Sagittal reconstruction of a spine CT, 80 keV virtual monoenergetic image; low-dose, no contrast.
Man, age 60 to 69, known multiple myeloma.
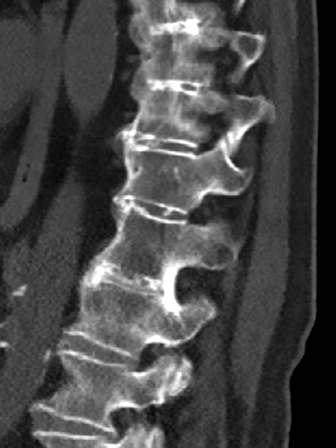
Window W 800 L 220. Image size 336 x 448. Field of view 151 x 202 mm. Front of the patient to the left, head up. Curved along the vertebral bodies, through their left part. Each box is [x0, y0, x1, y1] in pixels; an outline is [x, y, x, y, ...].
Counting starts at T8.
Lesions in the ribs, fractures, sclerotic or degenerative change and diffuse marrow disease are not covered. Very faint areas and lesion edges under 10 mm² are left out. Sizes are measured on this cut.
The image shows T8 to L3.
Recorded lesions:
Osteolytic lesion, partly visible, at [147, 0, 163, 20]. Osteolytic lesion, 15 x 9 mm, at [153, 35, 174, 65]. Osteolytic lesion, 11 x 7 mm, at [149, 92, 167, 110]. Osteolytic lesion, 23 x 16 mm, seen as 2 separate areas, of which the first was measured, [143, 153, 178, 199] and [182, 173, 189, 182]. Osteolytic lesion, 26 x 15 mm, outline [138, 220, 145, 222, 151, 220, 156, 224, 163, 224, 163, 242, 160, 242, 160, 234, 157, 231, 149, 229, 139, 233, 155, 259, 152, 265, 152, 269, 156, 272, 155, 274, 140, 273, 125, 265, 127, 253, 132, 246, 134, 236, 138, 233]. Osteolytic lesion, 16 x 11 mm, outline [113, 288, 119, 288, 120, 291, 125, 293, 137, 294, 143, 299, 144, 303, 139, 303, 135, 310, 130, 312, 127, 316, 125, 313, 129, 308, 124, 305, 119, 305, 112, 292].
In all, six osteolytic lesions on this image.